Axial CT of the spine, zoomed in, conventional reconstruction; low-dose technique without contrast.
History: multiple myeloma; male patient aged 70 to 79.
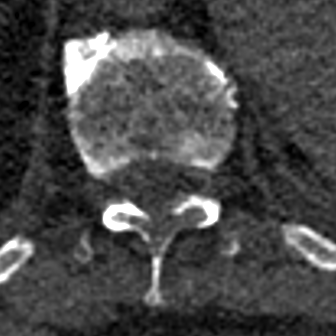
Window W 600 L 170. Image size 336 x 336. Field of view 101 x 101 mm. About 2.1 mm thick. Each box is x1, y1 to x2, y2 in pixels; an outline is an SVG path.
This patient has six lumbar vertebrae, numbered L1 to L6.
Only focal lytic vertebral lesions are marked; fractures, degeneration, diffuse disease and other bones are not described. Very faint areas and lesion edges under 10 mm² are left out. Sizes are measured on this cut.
The slice lies in the thoracic spine.
This is T11.
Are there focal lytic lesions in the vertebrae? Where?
Focal lytic lesion, 11 mm, at x1=130 y1=117 x2=163 y2=149. 8 mm focal lytic lesion, at x1=176 y1=95 x2=200 y2=116.
In all, two focal lytic lesions on this image. Largest: 11 mm.